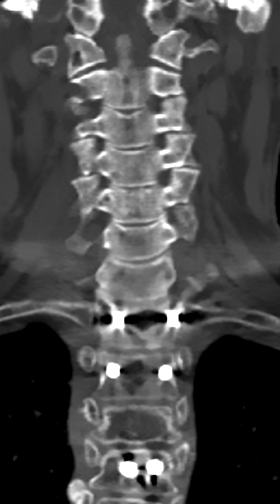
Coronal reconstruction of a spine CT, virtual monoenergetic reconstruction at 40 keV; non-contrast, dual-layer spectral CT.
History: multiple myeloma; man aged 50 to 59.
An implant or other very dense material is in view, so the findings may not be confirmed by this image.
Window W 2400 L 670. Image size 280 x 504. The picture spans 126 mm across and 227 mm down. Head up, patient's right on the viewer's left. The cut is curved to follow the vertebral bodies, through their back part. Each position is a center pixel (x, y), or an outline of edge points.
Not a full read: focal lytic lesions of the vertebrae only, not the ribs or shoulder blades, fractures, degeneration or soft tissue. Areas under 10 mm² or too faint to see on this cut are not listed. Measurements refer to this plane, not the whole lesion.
Vertebrae in view: C1 to T5.
Findings:
Focal lytic lesion, 8 x 4 mm, at center (136, 241). 23 x 13 mm focal lytic lesion, at center (138, 425).
Summary: two focal lytic lesions. Largest: 23 x 13 mm.